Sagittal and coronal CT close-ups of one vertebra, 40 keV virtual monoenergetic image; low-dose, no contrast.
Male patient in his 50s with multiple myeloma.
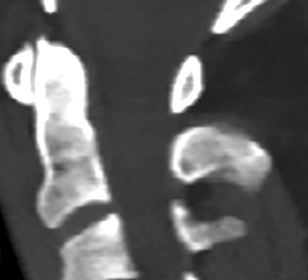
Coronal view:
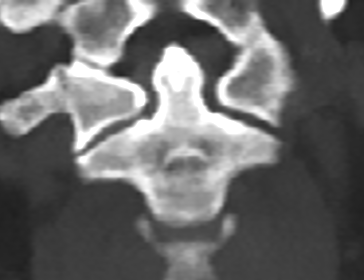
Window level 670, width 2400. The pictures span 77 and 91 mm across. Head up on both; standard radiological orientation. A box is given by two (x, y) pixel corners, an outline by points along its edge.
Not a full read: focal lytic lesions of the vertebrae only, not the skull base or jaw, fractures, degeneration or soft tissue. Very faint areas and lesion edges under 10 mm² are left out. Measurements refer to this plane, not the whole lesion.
Cervical spine.
The pictures are centered on C2. Also in view: C1 and C3.
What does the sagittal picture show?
No lytic lesion was outlined on this cut.
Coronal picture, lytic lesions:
No lytic lesion is recorded on this cut.